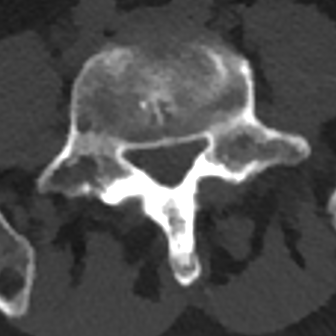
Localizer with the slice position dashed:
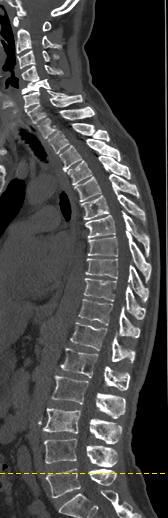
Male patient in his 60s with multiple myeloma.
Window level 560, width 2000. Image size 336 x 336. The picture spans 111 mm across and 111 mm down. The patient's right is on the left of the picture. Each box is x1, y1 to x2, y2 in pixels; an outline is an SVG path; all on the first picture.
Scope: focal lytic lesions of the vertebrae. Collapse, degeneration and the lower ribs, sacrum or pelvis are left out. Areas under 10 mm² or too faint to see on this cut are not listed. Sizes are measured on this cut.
Top picture: transverse CT image centered on the spine, 40 keV virtual monoenergetic image; unenhanced low-dose dual-energy scan.
The slice passes through L5.
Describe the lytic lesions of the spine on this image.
- 5 x 4 mm focal osteolytic lesion, at x1=77 y1=115 x2=91 y2=130.